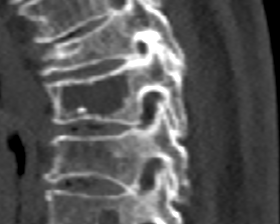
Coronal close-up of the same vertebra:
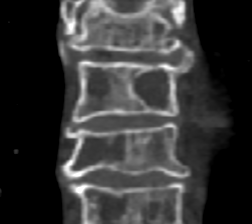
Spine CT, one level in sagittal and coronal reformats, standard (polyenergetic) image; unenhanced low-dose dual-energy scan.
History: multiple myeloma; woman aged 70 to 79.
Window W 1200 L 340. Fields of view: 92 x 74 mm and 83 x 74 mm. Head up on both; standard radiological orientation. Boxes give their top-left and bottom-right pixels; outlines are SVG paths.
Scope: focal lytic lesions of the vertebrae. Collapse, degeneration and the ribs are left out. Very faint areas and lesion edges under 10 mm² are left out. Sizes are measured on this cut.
Thoracic spine.
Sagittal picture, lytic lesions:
| Label | Size on this cut | Position |
|---|---|---|
| osteolytic lesion | 22 mm | x1=63 y1=76 x2=127 y2=114 |
| osteolytic lesion | 15 mm | x1=66 y1=141 x2=110 y2=165 |
| osteolytic lesion | partly shown | x1=98 y1=210 x2=118 y2=223 |
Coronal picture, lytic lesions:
| Label | Size on this cut | Position |
|---|---|---|
| osteolytic lesion | 14 mm | in 2 parts (size of the first), x1=135 y1=70 x2=166 y2=107 and x1=87 y1=67 x2=107 y2=98 |
| osteolytic lesion | 20 mm | x1=73 y1=135 x2=125 y2=170 |
| osteolytic lesion | 9 mm | x1=150 y1=133 x2=163 y2=160 |
| osteolytic lesion | partly shown | x1=85 y1=189 x2=125 y2=223 |
| osteolytic lesion | partly shown | x1=144 y1=200 x2=175 y2=223 |
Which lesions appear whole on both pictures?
The lesion at x1=66 y1=141 x2=110 y2=165 (sagittal) is the one at x1=150 y1=133 x2=163 y2=160 (coronal): 15 mm front to back, 4 mm side to side, 9 mm tall.